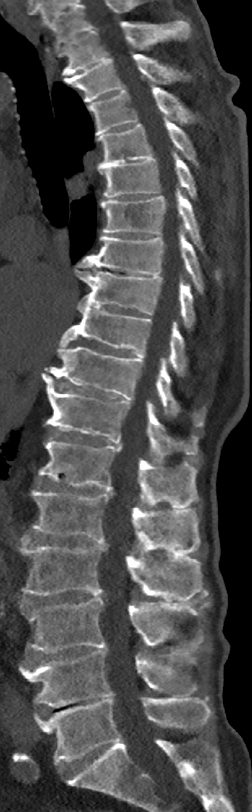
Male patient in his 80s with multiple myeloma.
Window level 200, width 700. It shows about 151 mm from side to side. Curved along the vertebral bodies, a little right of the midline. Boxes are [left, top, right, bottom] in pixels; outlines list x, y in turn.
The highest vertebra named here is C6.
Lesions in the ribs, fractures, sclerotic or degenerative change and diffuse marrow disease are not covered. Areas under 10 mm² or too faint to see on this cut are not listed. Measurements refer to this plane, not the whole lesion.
Spine CT, sagittal reformat, 80 keV virtual monoenergetic image; low-dose technique without contrast.
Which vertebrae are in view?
Levels shown: C6 to L5.
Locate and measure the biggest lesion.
9 x 5 mm lytic lesion, at [121, 148, 134, 156].
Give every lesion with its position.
9 x 5 mm lytic lesion, at [121, 148, 134, 156].
6 x 3 mm lytic lesion, in 2 parts (size of the first), [124, 208, 129, 217] and [131, 212, 136, 217].